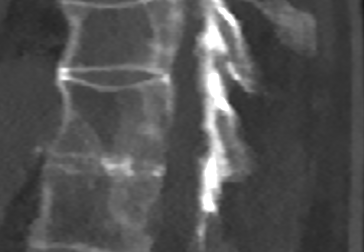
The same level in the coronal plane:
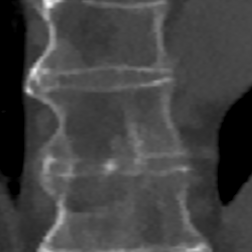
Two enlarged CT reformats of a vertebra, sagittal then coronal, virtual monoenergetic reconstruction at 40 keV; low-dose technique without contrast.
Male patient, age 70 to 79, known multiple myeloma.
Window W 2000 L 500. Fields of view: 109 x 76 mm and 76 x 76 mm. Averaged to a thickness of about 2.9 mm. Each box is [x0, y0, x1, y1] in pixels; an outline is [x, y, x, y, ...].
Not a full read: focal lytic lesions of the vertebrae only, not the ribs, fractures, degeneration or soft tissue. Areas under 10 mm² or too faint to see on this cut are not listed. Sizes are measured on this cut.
Region: thoracic spine.
The pictures are centered on T10. Also in view: T8, T9 and T11.
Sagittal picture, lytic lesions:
| Label | Size on this cut | Position |
|---|---|---|
| focal lytic lesion | 1.9 x 1.2 cm | [72, 86, 120, 142] |
| focal lytic lesion | 1.4 x 1.0 cm | [58, 209, 101, 241] |
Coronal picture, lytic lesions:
| Finding | Size | Location |
|---|---|---|
| focal lytic lesion | 2.2 x 1.8 cm | in 2 parts (size of the first), outline [85, 92, 111, 92, 114, 95, 113, 105, 123, 111, 126, 133, 123, 136, 114, 134, 110, 138, 107, 153, 77, 154, 72, 149, 72, 139, 66, 134, 67, 102, 63, 95] and [53, 4, 120, 65] |
| focal lytic lesion | 1.4 x 0.7 cm | outline [140, 90, 152, 93, 155, 103, 150, 115, 155, 122, 165, 123, 165, 127, 154, 127, 151, 120, 145, 123, 139, 121, 139, 108, 134, 102, 134, 94] |
| focal lytic lesion | 2.0 x 1.2 cm | outline [98, 164, 101, 165, 100, 169, 94, 171, 97, 175, 96, 194, 102, 200, 108, 192, 108, 184, 121, 176, 128, 180, 123, 185, 126, 193, 107, 203, 100, 200, 84, 211, 71, 210, 66, 204, 66, 199, 72, 192, 69, 184, 75, 179, 87, 177, 89, 171, 94, 170] |
| focal lytic lesion | 1.2 x 0.8 cm | [140, 205, 165, 243] |
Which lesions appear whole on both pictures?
The lesion at [72, 86, 120, 142] (sagittal) is the one at [134, 90, 165, 127] (coronal): 14 mm front to back, 9 mm side to side, 17 mm tall.
The lesion at [58, 209, 101, 241] (sagittal) is the one at [140, 205, 165, 243] (coronal): 13 mm front to back, 8 mm side to side, 12 mm tall.